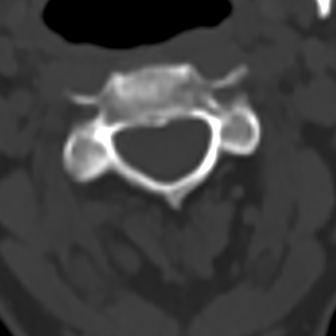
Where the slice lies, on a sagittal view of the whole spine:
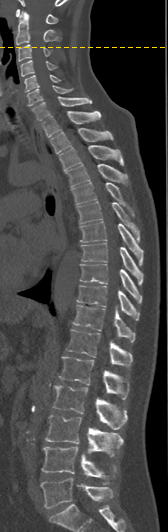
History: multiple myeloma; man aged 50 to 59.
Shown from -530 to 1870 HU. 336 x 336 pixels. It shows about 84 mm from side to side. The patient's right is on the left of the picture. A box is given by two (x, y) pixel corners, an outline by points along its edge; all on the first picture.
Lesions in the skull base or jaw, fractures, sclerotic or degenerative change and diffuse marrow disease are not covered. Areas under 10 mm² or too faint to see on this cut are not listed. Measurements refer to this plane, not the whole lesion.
First image: spine CT, axial close-up, monoenergetic 40 keV image; low-dose, no contrast.
The slice passes through C3.
Recorded lesions:
No lytic lesion was outlined on this cut.